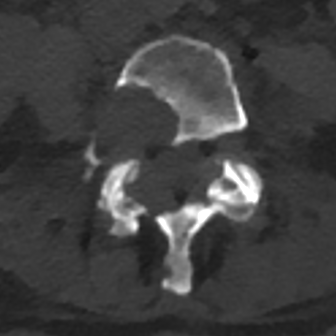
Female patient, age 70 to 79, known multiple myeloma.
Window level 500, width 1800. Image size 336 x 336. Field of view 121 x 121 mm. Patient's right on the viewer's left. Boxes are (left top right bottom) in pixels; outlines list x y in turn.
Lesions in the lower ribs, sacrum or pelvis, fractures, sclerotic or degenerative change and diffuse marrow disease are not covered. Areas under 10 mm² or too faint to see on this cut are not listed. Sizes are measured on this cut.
Transverse CT image centered on the spine, monoenergetic 40 keV image; low-dose technique without contrast.
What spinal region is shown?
The slice lies in the lumbar spine.
The slice cuts parts of L4 and L5.
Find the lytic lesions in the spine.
- Osteolytic lesion, 24 x 11 mm, outline (130 86 148 89 158 99 170 105 179 118 176 133 173 136 162 139 148 118 139 117 126 104 123 95).